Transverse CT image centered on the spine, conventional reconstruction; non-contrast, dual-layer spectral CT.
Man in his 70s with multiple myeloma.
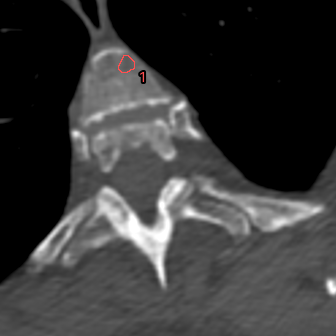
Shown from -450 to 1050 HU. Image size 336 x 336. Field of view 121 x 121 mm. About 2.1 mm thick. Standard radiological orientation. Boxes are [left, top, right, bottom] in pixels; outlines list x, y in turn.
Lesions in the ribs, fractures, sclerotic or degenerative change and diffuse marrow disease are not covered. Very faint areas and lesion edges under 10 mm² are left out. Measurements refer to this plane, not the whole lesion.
Region: thoracic spine.
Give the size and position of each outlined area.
1. 0.6 x 0.5 cm lytic lesion, at [119, 56, 133, 71].